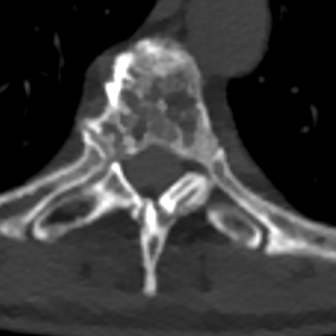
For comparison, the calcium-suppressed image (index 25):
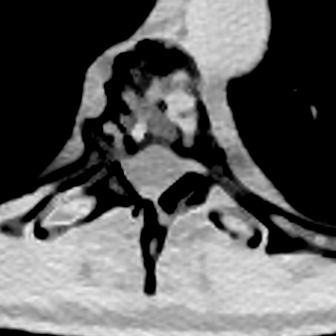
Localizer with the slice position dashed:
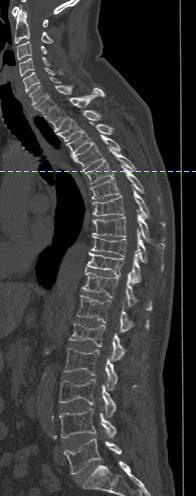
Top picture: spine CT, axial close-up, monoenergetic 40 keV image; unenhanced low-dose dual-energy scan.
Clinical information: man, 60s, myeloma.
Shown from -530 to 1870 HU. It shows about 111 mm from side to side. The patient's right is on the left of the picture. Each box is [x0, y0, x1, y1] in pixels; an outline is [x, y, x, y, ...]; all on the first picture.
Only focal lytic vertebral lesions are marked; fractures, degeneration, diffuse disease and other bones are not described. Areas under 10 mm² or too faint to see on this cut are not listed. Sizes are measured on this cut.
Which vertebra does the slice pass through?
Levels in the slice: T5 and T6.
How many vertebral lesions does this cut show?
Three osteolytic lesions.
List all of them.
- Osteolytic lesion, 6 x 3 mm, at [103, 124, 119, 134].
- Osteolytic lesion, 7 x 5 mm, at [132, 119, 146, 140].
- Osteolytic lesion, 21 x 10 mm, outline [154, 80, 164, 95, 171, 92, 183, 92, 193, 99, 190, 113, 196, 119, 196, 128, 192, 132, 184, 132, 175, 121, 168, 117, 167, 104, 163, 97, 155, 101, 144, 98, 153, 86].